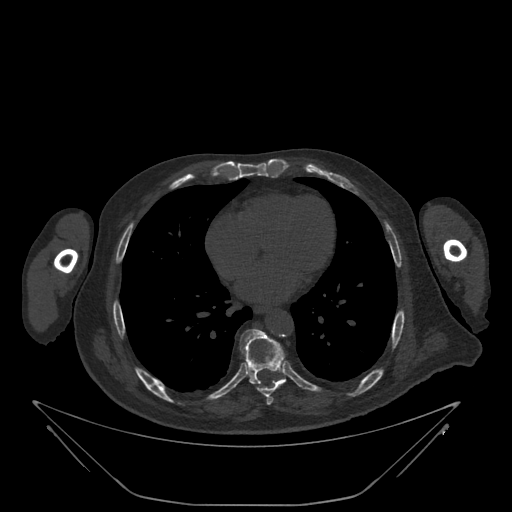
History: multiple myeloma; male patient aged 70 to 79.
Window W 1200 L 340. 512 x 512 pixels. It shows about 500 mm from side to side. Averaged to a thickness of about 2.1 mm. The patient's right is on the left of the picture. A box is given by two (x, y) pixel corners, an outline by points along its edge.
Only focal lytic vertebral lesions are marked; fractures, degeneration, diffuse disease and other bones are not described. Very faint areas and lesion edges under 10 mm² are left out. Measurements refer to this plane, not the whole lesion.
Transverse CT image of the body, standard (polyenergetic) image; unenhanced low-dose dual-energy scan.
Region: thoracic spine.
Recorded lesions:
[{"label": "focal lytic lesion", "size": "2.5 x 2.1 cm", "location": "outline (256, 339) (263, 339) (266, 341) (269, 347) (270, 345) (271, 346) (268, 350) (265, 351) (267, 354) (263, 358) (264, 362) (255, 361) (255, 358) (253, 356) (251, 357) (251, 354) (249, 352) (250, 344)"}]